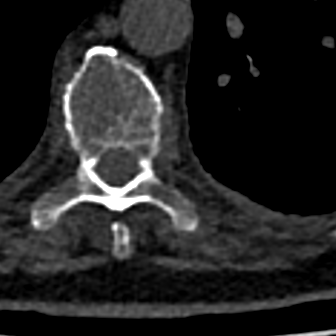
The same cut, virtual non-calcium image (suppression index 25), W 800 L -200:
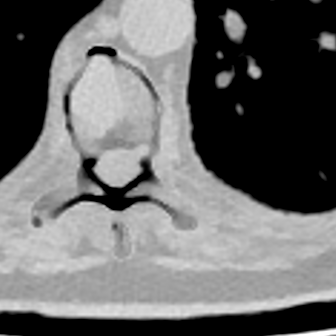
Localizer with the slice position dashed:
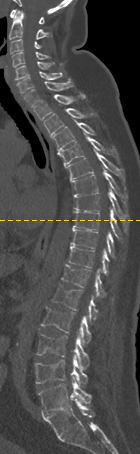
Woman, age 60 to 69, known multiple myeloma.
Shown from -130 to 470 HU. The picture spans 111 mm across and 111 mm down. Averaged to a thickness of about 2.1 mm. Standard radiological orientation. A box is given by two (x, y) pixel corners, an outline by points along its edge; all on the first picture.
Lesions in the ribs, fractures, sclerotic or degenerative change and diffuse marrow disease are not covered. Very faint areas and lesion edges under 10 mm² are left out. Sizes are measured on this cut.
First image: spine CT, axial close-up, standard (polyenergetic) image; non-contrast, dual-layer spectral CT.
The slice cuts parts of T7 and T8.
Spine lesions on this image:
- 33 mm focal osteolytic lesion, outline (96, 55) (110, 62) (127, 105) (112, 126) (100, 136) (89, 139) (99, 148) (94, 155) (83, 145) (83, 137) (74, 124) (71, 95).